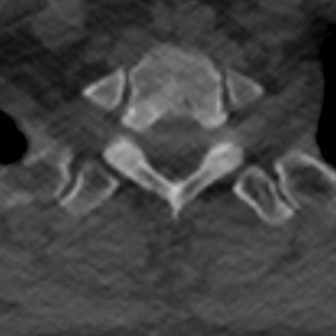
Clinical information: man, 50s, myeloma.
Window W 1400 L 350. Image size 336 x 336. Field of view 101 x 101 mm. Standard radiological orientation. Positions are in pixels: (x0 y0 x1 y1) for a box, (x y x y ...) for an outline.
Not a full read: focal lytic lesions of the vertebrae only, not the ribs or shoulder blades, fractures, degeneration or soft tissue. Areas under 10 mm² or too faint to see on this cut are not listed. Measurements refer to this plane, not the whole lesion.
Axial CT of the spine, zoomed in, standard (polyenergetic) image; low-dose, no contrast.
Thoracic spine.
The slice cuts parts of T1 and T2.
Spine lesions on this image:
1.0 x 0.8 cm osteolytic lesion, at (135 69 160 97).
Summary: one osteolytic lesion.